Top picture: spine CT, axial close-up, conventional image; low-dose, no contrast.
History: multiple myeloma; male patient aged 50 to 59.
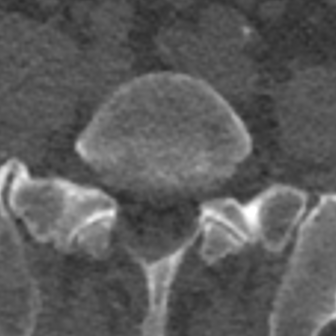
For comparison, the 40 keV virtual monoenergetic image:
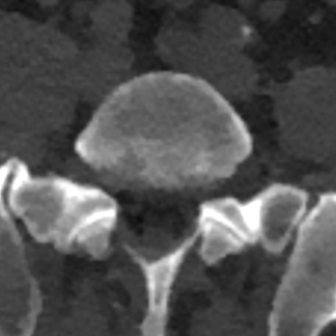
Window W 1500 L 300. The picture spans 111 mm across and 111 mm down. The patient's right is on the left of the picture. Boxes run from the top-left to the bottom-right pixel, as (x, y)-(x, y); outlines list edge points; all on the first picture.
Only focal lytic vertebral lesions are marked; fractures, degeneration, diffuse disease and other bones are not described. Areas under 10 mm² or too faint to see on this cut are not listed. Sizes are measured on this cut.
Region: lumbar spine.
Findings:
No lytic lesion was outlined on this cut.